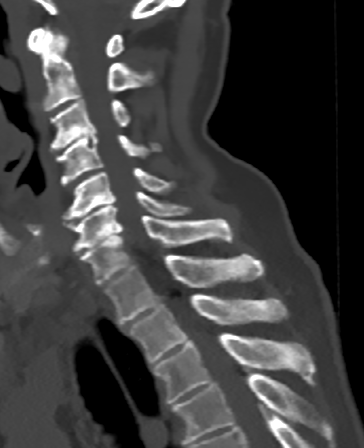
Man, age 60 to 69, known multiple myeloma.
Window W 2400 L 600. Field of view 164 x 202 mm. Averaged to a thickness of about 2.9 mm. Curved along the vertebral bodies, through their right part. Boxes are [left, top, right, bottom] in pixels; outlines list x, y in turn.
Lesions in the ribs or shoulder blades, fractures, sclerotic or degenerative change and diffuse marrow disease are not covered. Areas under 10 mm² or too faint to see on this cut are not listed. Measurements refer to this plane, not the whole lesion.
Spine CT, sagittal reformat, 40 keV virtual monoenergetic image; low-dose, no contrast.
Vertebrae in view: C1 to T5.
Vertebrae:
C1: [27, 27, 123, 57]
C2: [42, 31, 146, 109]
C3: [51, 99, 128, 149]
C4: [57, 134, 159, 182]
C5: [64, 168, 172, 218]
C6: [67, 192, 189, 251]
C7: [80, 216, 231, 283]
T1: [105, 254, 263, 323]
T2: [130, 294, 286, 362]
T3: [154, 334, 314, 403]
T4: [173, 374, 327, 443]
T5: [191, 417, 308, 447]
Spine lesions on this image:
| Label | Size on this cut | Position |
|---|---|---|
| lytic lesion | 1.0 x 0.6 cm | [94, 248, 106, 267] |
| lytic lesion | 0.9 x 0.4 cm | [168, 365, 180, 383] |